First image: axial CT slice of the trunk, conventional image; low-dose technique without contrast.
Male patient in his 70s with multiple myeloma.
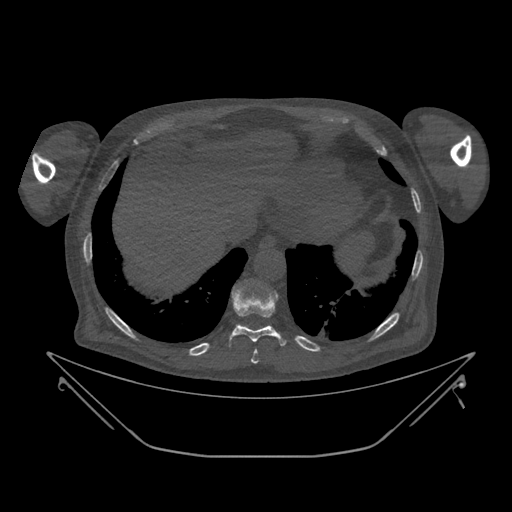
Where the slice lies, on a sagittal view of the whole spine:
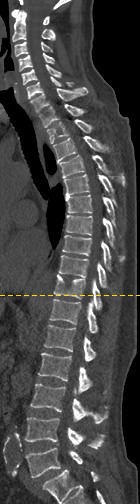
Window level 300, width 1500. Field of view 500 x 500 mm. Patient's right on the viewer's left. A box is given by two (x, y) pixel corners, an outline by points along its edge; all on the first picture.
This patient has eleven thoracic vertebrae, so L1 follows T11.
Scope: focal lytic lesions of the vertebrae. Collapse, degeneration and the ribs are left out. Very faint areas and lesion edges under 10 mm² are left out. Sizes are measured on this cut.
The slice cuts parts of T9 and T10.
Lesions:
No lytic lesion is recorded on this cut.